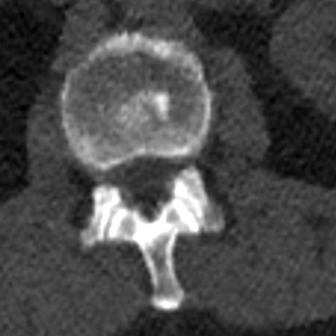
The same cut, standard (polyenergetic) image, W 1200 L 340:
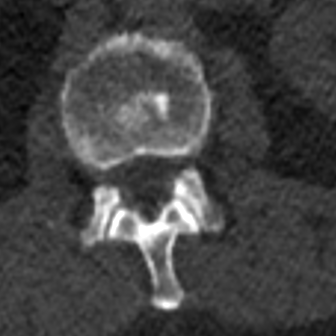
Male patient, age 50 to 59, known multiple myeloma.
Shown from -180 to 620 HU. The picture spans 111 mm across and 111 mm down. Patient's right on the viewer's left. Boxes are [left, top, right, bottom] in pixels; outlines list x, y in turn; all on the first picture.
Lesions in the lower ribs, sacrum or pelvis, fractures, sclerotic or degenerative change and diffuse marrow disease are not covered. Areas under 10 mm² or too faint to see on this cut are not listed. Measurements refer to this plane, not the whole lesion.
First image: spine CT, axial close-up, 80 keV virtual monoenergetic image; unenhanced low-dose dual-energy scan.
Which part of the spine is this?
The slice lies in the lumbar spine.
Levels in the slice: L1 and L2.
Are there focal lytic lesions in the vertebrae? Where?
No focal lytic lesion is marked on this image.